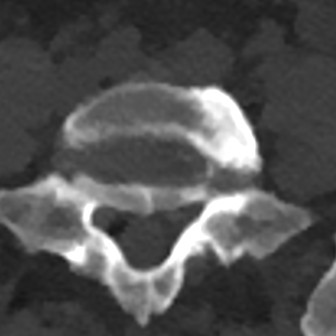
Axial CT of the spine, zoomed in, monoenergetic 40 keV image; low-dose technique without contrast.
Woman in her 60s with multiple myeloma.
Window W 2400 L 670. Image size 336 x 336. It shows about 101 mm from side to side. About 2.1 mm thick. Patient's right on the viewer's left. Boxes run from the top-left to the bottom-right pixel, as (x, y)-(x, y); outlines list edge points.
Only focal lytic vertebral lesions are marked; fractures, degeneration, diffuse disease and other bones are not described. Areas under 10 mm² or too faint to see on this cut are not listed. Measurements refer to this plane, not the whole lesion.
Lumbar spine.
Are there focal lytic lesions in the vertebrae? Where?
No lytic lesion was outlined on this cut.